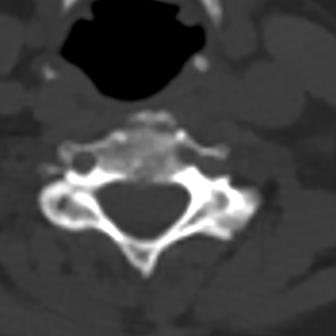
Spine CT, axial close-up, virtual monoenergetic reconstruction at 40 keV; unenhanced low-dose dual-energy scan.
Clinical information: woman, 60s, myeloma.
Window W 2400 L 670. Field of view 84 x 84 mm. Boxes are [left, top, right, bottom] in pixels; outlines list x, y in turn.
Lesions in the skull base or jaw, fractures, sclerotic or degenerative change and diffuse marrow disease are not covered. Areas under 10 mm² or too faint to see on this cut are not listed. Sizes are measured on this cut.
The slice lies in the cervical spine.
Vertebra: [39, 129, 255, 276].
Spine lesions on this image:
| Finding | Size | Location |
|---|---|---|
| focal lytic lesion | 0.6 x 0.4 cm | [176, 148, 198, 162] |